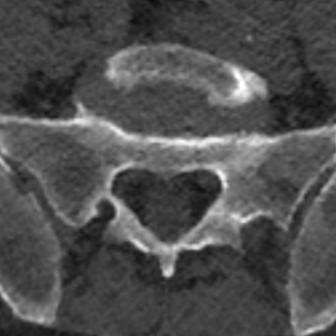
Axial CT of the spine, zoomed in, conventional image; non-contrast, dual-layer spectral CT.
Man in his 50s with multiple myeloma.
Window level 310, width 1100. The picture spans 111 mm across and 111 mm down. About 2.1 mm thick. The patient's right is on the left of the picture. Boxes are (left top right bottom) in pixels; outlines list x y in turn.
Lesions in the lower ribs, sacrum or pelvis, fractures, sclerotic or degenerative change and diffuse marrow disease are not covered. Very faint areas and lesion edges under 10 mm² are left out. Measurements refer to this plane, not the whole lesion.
Region: lumbar spine.
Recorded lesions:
No lytic lesion was outlined on this cut.